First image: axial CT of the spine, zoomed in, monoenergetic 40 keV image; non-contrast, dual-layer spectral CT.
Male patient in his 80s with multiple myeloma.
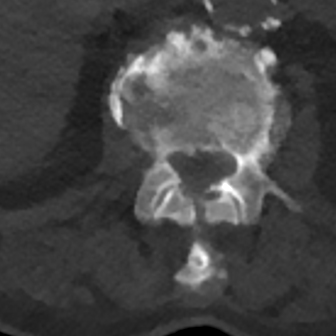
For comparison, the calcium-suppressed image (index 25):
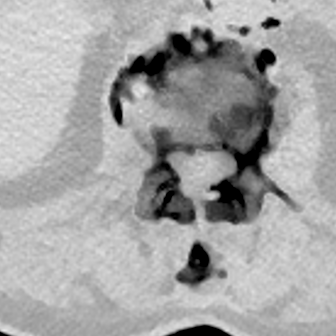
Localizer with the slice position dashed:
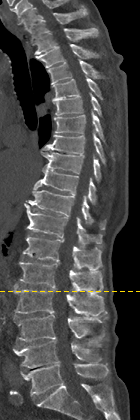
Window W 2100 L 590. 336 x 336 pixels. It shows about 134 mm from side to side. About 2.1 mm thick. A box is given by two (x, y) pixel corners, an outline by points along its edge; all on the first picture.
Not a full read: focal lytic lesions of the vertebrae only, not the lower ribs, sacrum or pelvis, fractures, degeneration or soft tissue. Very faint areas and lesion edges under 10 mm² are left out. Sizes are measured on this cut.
Levels in the slice: L1 and L2.
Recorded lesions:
No focal lytic lesion is marked on this image.